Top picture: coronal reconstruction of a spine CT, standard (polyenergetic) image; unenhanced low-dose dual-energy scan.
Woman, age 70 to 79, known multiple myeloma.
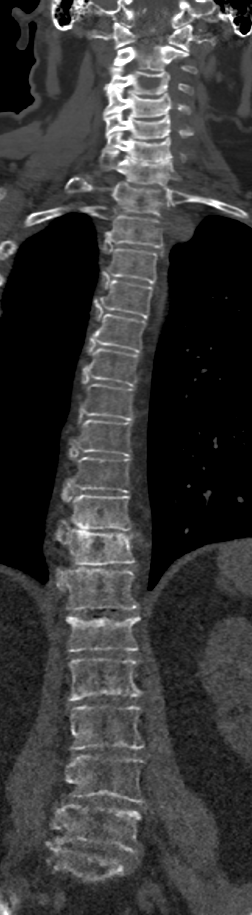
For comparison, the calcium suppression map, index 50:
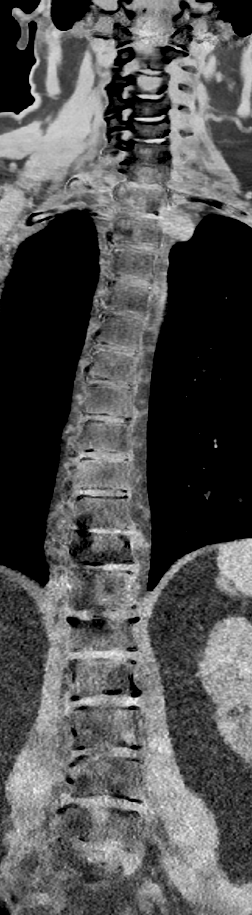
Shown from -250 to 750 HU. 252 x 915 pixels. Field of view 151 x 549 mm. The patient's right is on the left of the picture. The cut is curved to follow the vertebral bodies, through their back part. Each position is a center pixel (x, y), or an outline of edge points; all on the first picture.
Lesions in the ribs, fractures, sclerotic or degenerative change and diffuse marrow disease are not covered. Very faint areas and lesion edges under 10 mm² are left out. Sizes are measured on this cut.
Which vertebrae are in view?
Levels shown: C1 to L5.
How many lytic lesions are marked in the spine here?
Two focal osteolytic lesions.
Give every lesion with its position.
Focal osteolytic lesion, 13 by 7 mm, at center (149, 82); attenuation near 50 HU.
Focal osteolytic lesion, 10 by 7 mm, at center (99, 818); attenuation near -10 HU.